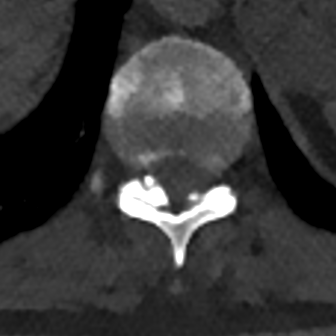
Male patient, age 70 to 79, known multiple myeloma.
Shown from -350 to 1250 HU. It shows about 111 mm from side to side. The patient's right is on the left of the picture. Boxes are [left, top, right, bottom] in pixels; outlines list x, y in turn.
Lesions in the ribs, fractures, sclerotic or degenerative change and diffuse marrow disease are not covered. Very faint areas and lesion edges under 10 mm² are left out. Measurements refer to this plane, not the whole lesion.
Transverse CT image centered on the spine, monoenergetic 40 keV image; low-dose technique without contrast.
Region: thoracic spine.
The vertebra's cross-section is at [109, 37, 247, 205].
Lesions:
No lytic lesion was outlined on this cut.